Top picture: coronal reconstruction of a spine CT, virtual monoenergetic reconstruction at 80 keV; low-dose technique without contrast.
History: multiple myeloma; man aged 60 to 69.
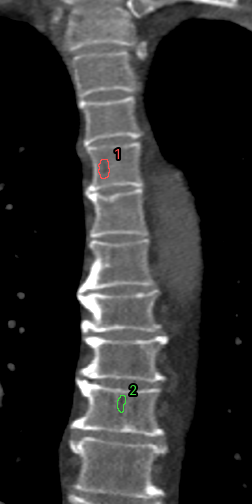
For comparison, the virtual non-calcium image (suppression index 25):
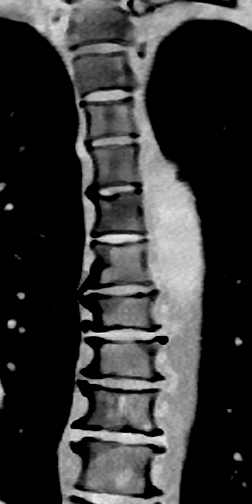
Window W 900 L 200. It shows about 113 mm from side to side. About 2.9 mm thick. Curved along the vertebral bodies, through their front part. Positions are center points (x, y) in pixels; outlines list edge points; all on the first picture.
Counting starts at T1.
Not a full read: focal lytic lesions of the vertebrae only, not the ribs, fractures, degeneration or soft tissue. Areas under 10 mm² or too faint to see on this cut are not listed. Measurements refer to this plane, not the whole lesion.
The image shows T1 to T10.
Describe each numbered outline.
1. Osteolytic lesion, 0.8 x 0.4 cm, at center (103, 168).
2. 0.7 x 0.3 cm osteolytic lesion, at center (121, 403).